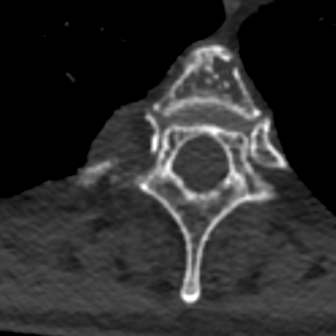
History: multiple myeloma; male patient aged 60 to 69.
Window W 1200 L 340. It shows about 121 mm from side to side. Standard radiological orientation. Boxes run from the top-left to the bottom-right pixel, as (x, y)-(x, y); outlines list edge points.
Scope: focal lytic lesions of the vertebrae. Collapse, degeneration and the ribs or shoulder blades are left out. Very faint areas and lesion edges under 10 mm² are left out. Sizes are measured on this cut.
Spine CT, axial close-up, standard (polyenergetic) image; low-dose, no contrast.
Region: thoracic spine.
Levels in the slice: T3 and T4.
Lesions:
- Focal osteolytic lesion, 1.8 x 1.0 cm, seen as 2 separate areas, of which the first was measured, outline (214, 59) (231, 63) (231, 75) (242, 93) (241, 101) (233, 101) (225, 92) (229, 87) (228, 80) (220, 82) (215, 87) (210, 86) (219, 77) (218, 73) (213, 70) and outline (202, 72) (207, 75) (204, 79) (207, 85) (205, 88) (199, 88) (192, 83) (188, 95) (176, 96) (175, 93) (183, 87) (183, 82) (187, 78).